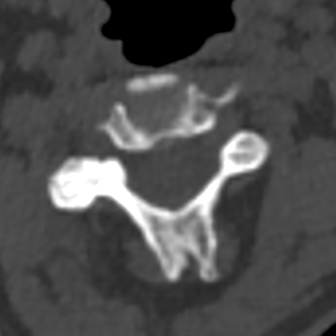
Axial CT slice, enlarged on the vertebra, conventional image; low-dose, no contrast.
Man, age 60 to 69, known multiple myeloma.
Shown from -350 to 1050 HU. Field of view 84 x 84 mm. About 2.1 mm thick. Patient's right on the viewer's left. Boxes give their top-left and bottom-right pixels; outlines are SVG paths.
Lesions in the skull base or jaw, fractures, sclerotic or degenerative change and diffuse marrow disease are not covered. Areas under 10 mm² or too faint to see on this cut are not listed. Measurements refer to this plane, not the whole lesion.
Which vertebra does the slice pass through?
The slice cuts parts of C2 and C3.
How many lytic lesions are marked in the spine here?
No lytic lesion is recorded on this cut.